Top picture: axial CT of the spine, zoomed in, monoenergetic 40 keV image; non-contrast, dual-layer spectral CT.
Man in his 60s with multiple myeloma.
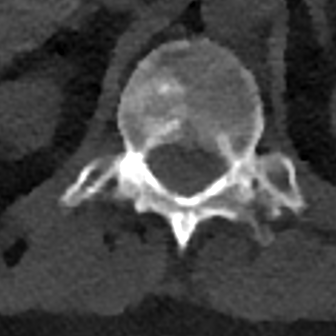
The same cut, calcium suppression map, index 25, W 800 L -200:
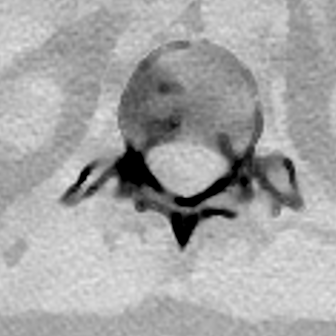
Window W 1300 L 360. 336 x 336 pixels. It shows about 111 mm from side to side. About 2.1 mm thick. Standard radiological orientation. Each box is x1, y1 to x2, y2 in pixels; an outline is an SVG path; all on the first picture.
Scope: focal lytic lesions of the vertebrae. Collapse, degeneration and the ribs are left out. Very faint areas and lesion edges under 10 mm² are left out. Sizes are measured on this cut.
Region: thoracic spine.
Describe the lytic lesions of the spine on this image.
[{"label": "lytic lesion", "size": "10 by 5 mm", "location": "x1=159 y1=49 x2=187 y2=66"}]